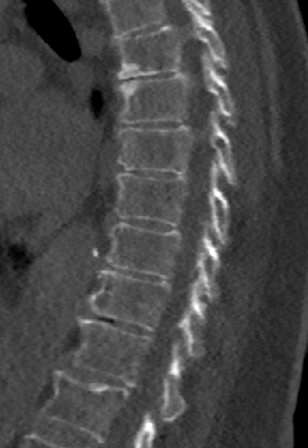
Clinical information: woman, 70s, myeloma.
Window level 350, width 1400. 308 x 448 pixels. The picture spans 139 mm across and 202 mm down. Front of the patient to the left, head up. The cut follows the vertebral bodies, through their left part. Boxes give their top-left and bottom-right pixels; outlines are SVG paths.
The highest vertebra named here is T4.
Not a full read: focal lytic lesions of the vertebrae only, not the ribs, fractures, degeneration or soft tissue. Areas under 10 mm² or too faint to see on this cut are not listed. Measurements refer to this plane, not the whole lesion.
Sagittal reconstruction of a spine CT, conventional reconstruction; unenhanced low-dose dual-energy scan.
The image shows T4 to L1.
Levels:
T4: x1=103 y1=0 x2=211 y2=38; T5: x1=117 y1=2 x2=226 y2=78; T6: x1=119 y1=57 x2=236 y2=125; T7: x1=118 y1=117 x2=236 y2=184; T8: x1=115 y1=166 x2=228 y2=243; T9: x1=107 y1=223 x2=219 y2=298; T10: x1=89 y1=270 x2=204 y2=358; T11: x1=74 y1=319 x2=185 y2=421; T12: x1=42 y1=371 x2=155 y2=447; L1: x1=25 y1=434 x2=65 y2=447
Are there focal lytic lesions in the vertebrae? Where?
[{"label": "focal lytic lesion", "size": "4 x 3 mm", "location": "x1=134 y1=7 x2=142 y2=14"},
{"label": "focal lytic lesion", "size": "12 x 7 mm", "location": "x1=126 y1=45 x2=147 y2=64"},
{"label": "focal lytic lesion", "size": "5 x 3 mm", "location": "x1=163 y1=152 x2=172 y2=159"},
{"label": "focal lytic lesion", "size": "6 x 4 mm", "location": "x1=143 y1=184 x2=152 y2=196"}]